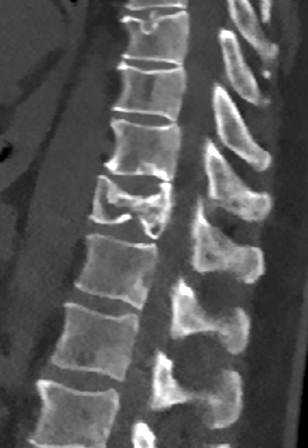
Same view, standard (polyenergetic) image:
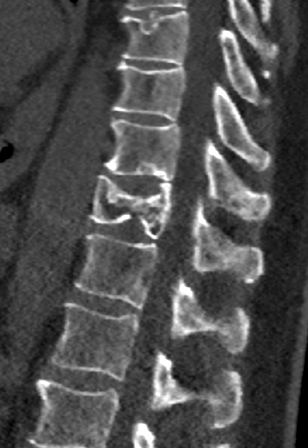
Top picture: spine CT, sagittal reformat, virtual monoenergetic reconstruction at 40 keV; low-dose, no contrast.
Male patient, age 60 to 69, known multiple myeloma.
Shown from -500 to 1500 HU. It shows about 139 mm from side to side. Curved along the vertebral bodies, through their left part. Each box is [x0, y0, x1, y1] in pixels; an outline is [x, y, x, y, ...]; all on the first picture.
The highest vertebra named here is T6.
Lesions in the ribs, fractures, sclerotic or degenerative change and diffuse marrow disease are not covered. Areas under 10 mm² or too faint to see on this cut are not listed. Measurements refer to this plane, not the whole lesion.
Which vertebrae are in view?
The image shows T6 to L2.
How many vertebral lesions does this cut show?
Three osteolytic lesions.
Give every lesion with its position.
Osteolytic lesion, 10 by 4 mm, at [144, 79, 153, 100].
Osteolytic lesion, 14 by 8 mm, at [99, 195, 127, 218].
Osteolytic lesion, 6 by 4 mm, at [77, 352, 85, 365].